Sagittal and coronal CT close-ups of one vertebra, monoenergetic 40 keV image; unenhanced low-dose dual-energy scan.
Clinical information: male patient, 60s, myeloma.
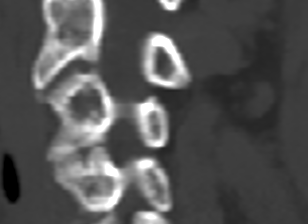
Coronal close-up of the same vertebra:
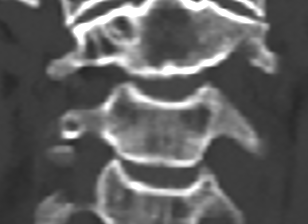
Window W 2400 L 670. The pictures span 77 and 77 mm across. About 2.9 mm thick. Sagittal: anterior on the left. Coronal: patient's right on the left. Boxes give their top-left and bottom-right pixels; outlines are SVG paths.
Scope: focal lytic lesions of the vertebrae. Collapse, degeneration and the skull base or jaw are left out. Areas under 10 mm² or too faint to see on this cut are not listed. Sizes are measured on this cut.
Region: cervical spine.
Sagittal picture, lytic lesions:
- Focal lytic lesion, 8 x 6 mm, at x1=71 y1=90 x2=100 y2=116.
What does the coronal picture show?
Focal lytic lesion, 6 x 3 mm, at x1=91 y1=40 x2=115 y2=51.
Focal lytic lesion, partly visible, at x1=148 y1=0 x2=190 y2=63.
Focal lytic lesion, 4 x 3 mm, at x1=117 y1=101 x2=131 y2=115.
Focal lytic lesion, 8 x 5 mm, at x1=180 y1=107 x2=209 y2=129.
Focal lytic lesion, 6 x 3 mm, at x1=172 y1=199 x2=184 y2=220.
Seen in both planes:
Sagittal x1=71 y1=90 x2=100 y2=116 matches coronal x1=180 y1=107 x2=209 y2=129; AP 7 mm, transverse 7 mm, craniocaudal 7 mm.